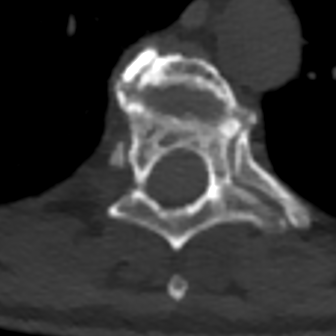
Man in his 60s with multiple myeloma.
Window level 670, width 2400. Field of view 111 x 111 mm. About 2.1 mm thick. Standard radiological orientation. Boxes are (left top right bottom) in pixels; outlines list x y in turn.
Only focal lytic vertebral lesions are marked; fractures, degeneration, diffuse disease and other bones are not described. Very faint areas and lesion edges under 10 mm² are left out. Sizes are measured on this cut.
Transverse CT image centered on the spine, virtual monoenergetic reconstruction at 40 keV; low-dose technique without contrast.
Thoracic spine.
Vertebra: (108 91 285 247).
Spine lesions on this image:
Focal osteolytic lesion, 6 x 3 mm, at (160 136 175 144).
In all, one focal osteolytic lesion on this image.